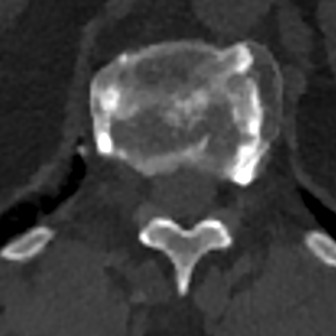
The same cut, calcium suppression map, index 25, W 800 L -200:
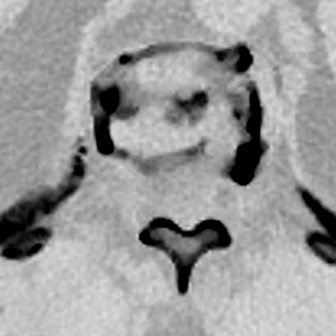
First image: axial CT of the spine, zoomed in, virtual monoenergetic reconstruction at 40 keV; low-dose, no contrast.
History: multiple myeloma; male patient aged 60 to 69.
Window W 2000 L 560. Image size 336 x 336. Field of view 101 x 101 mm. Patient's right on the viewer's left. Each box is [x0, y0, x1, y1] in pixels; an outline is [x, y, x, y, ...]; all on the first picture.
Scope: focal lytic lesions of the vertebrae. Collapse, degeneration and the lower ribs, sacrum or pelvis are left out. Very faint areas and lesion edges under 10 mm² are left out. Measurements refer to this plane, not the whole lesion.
Thoracic and lumbar spine.
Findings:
- Osteolytic lesion, 21 x 12 mm, at [133, 49, 202, 93].